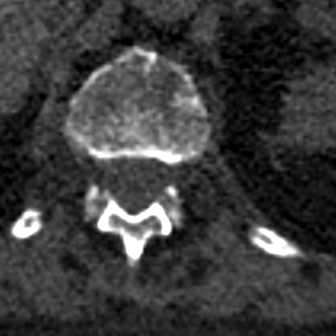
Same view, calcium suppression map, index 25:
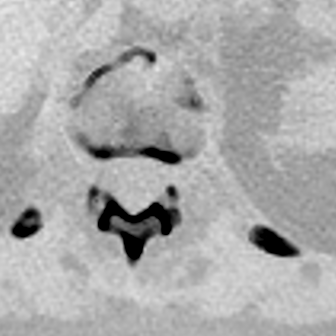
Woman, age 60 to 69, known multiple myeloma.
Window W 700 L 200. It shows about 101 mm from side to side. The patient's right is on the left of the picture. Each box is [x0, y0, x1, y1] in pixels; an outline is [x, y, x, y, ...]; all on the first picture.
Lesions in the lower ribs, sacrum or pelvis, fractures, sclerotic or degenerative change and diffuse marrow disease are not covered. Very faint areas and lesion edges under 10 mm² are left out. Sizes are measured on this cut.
Top picture: axial CT slice, enlarged on the vertebra, standard (polyenergetic) image; non-contrast, dual-layer spectral CT.
Region: thoracic and lumbar spine.
The vertebra's cross-section is at [66, 46, 209, 213].
Spine lesions on this image:
No focal lytic lesion is marked on this image.